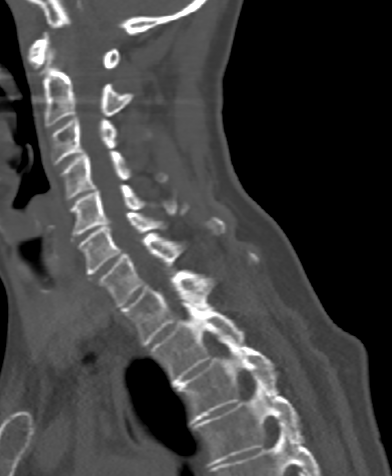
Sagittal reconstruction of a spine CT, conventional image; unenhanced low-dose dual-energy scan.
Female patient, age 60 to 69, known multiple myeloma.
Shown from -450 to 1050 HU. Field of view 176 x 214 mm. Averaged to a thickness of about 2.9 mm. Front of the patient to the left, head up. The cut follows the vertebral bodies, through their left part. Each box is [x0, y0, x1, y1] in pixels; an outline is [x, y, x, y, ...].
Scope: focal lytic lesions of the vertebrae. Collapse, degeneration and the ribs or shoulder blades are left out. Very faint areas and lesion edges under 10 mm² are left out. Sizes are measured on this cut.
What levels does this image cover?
Vertebrae in view: C1 to T5.
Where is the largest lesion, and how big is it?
12 by 8 mm osteolytic lesion, at [220, 432, 241, 454].
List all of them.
6 by 4 mm osteolytic lesion, at [51, 84, 59, 95].
6 by 4 mm osteolytic lesion, at [58, 131, 70, 141].
5 by 4 mm osteolytic lesion, at [119, 265, 128, 274].
8 by 7 mm osteolytic lesion, at [136, 295, 152, 313].
12 by 8 mm osteolytic lesion, at [220, 432, 241, 454].